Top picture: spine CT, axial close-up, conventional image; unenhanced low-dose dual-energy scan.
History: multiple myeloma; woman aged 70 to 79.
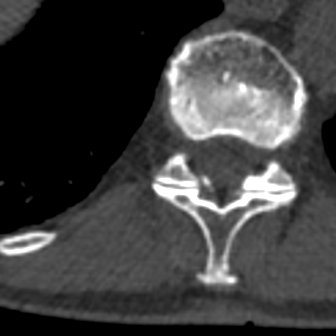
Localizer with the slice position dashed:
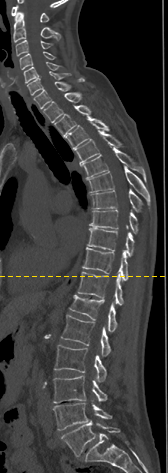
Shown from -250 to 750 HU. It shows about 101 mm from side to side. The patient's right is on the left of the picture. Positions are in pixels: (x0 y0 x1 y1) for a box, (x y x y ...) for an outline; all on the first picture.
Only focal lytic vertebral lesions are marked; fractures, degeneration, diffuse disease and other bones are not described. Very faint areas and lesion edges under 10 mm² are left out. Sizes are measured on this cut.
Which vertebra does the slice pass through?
Levels in the slice: T10 and T11.
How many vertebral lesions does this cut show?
One focal lytic lesion.
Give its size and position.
- Focal lytic lesion, 8 x 4 mm, at (259 49 275 76).